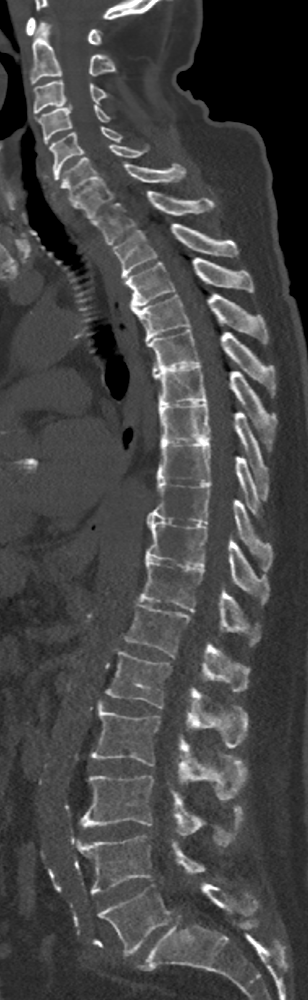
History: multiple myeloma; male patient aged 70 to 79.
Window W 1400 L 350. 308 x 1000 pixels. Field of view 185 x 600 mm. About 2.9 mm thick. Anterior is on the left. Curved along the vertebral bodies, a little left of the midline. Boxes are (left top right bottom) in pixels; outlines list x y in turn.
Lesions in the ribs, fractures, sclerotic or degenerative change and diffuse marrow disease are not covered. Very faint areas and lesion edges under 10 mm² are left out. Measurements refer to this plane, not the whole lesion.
Sagittal CT reformat of the spine, standard (polyenergetic) image; low-dose, no contrast.
The image shows C1 to L5.
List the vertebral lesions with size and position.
6 mm lytic lesion, at (65 137 71 147).
5 mm lytic lesion, at (84 169 91 174).
5 mm lytic lesion, at (121 219 128 225).
8 mm lytic lesion, at (156 269 168 278).
8 mm lytic lesion, at (175 336 187 344).
7 mm lytic lesion, at (190 379 198 389).
10 mm lytic lesion, at (173 409 187 422); about 100 HU inside.
16 mm lytic lesion, at (170 453 194 475); about 70 HU inside.
22 mm lytic lesion, outline (171 487 188 488 193 491 193 501 190 505 192 513 189 516 178 517 167 515 164 494 165 491); about 40 HU inside.
20 mm lytic lesion, outline (165 527 179 528 184 532 185 549 181 552 180 557 162 555 159 547 159 537 161 531); about 50 HU inside.
17 mm lytic lesion, at (154 567 181 583); about 40 HU inside.
6 mm lytic lesion, at (100 881 109 888).